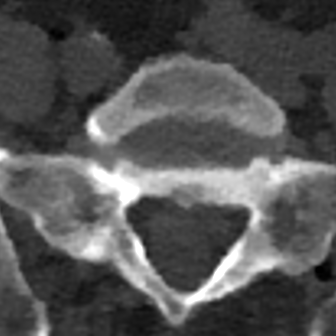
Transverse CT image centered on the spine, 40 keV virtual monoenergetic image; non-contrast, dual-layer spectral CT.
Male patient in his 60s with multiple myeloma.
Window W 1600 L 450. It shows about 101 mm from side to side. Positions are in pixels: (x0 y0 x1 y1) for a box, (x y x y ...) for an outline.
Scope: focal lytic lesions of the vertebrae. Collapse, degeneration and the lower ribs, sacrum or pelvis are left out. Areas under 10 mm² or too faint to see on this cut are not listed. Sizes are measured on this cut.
Lumbar spine.
The slice passes through L5.
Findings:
No lytic lesion was outlined on this cut.